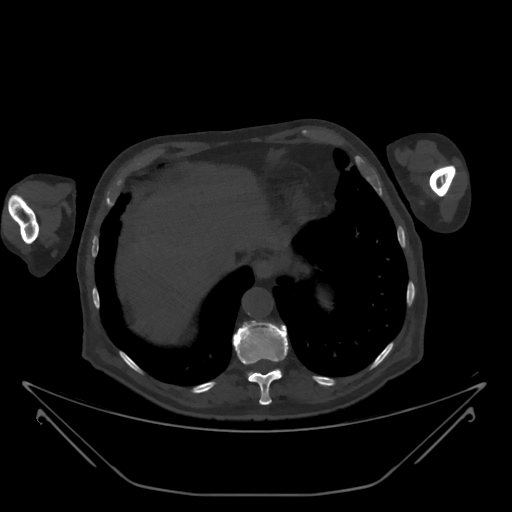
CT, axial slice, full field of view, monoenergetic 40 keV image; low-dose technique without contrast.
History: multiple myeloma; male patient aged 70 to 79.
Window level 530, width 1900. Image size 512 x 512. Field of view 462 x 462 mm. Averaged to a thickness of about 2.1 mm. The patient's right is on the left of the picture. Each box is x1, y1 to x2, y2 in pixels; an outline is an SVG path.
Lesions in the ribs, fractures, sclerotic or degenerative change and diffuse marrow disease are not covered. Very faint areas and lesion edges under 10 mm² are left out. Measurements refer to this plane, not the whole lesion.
Thoracic spine.
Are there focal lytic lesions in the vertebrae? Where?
No lytic lesion was outlined on this cut.